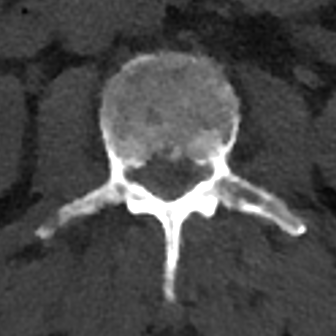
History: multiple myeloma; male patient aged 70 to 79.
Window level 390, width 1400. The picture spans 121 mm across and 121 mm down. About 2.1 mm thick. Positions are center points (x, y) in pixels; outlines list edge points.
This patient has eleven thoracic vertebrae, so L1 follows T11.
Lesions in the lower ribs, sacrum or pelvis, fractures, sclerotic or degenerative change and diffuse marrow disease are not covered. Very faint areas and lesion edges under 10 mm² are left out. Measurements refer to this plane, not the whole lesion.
Axial CT of the spine, zoomed in, 40 keV virtual monoenergetic image; low-dose technique without contrast.
Region: lumbar spine.
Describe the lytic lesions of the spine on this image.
No lytic lesion is recorded on this cut.